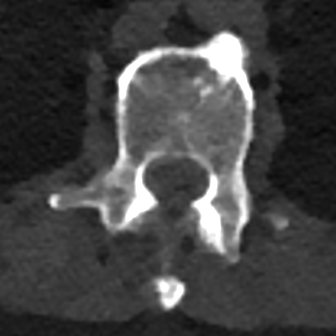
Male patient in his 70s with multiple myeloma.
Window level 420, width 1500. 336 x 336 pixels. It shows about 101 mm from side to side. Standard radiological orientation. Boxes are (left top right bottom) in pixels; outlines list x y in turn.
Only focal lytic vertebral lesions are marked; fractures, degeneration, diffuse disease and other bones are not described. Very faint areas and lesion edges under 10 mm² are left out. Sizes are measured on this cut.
Spine CT, axial close-up, 40 keV virtual monoenergetic image; low-dose technique without contrast.
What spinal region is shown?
Thoracic and lumbar spine.
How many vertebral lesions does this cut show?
One focal lytic lesion.
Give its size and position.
10 mm focal lytic lesion, at (173 57 206 76).